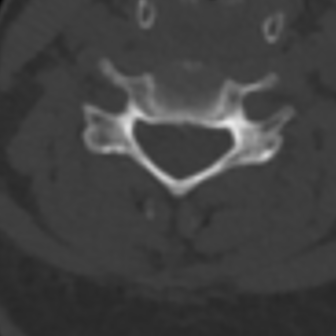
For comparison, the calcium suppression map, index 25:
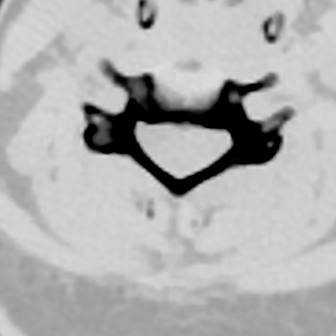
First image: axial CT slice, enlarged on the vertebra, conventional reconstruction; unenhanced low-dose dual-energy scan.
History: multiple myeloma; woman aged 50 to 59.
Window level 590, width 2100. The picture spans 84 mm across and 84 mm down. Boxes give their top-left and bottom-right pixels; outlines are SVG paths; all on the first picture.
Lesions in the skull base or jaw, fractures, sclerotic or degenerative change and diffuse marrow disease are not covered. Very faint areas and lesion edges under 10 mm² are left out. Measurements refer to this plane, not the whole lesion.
Cervical spine.
Vertebra: x1=84 y1=59 x2=293 y2=197.
Lesions:
No lytic lesion was outlined on this cut.